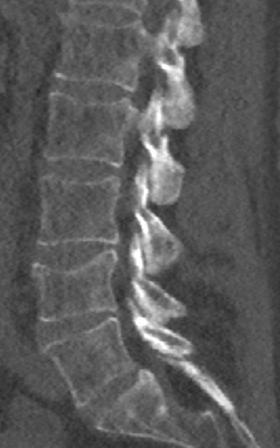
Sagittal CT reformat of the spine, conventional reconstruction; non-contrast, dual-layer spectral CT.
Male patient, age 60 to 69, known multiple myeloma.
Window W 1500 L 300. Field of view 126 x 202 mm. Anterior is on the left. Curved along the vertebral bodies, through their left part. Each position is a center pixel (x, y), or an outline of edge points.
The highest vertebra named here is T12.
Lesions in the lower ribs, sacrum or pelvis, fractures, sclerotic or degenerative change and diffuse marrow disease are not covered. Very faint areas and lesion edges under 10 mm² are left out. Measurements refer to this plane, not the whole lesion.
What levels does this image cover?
Levels shown: T12 to L5.
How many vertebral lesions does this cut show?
Two lytic lesions.
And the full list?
- 6 mm lytic lesion, at center (83, 32).
- 11 mm lytic lesion, at center (82, 120).